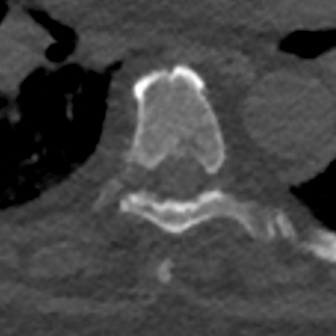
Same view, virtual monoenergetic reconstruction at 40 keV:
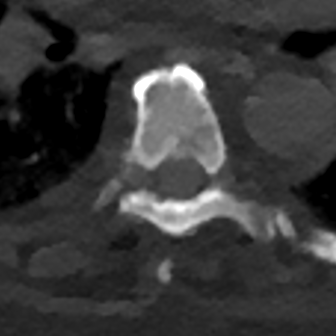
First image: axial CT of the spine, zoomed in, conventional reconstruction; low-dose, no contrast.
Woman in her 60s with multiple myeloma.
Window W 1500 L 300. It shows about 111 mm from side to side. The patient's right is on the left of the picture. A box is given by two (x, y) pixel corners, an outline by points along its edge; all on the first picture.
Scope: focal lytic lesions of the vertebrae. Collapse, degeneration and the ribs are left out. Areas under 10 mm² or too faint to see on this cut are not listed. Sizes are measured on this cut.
Region: thoracic spine.
Recorded lesions:
No focal lytic lesion is marked on this image.